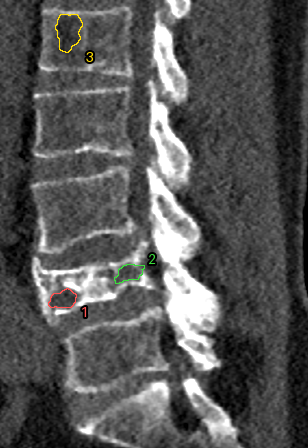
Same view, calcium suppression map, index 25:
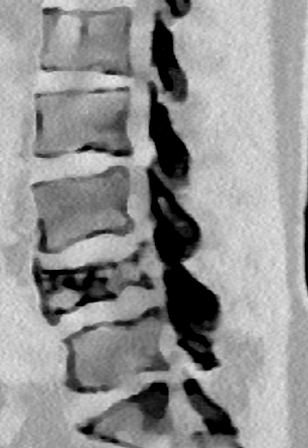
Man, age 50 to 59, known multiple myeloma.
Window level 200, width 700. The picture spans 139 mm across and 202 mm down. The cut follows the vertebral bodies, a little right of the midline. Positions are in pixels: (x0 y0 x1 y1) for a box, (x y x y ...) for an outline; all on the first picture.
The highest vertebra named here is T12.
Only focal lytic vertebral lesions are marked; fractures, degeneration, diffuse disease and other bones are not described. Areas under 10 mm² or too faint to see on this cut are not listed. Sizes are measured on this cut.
Top picture: sagittal CT reformat of the spine, conventional image; unenhanced low-dose dual-energy scan.
Vertebrae in view: T12 to L5.
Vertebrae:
T12: (166 0 189 18); L1: (39 7 187 101); L2: (34 82 191 188); L3: (32 163 200 258); L4: (32 229 215 322); L5: (65 299 220 392)
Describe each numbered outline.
1. 13 mm focal osteolytic lesion, at (49 289 75 306).
2. 14 mm focal osteolytic lesion, at (115 265 143 282).
3. 17 mm focal osteolytic lesion, at (56 15 81 51).